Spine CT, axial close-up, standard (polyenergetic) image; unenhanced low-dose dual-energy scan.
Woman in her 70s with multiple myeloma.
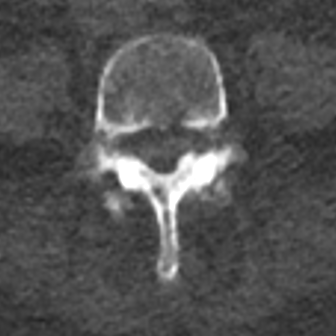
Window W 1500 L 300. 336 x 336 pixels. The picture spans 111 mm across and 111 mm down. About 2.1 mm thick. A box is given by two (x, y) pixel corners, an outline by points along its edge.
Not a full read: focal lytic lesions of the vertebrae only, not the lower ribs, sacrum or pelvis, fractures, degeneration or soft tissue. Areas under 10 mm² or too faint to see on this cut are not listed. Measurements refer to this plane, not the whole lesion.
Region: lumbar spine.
Vertebra: (78, 35)-(245, 279).
Lesions:
No lytic lesion is recorded on this cut.